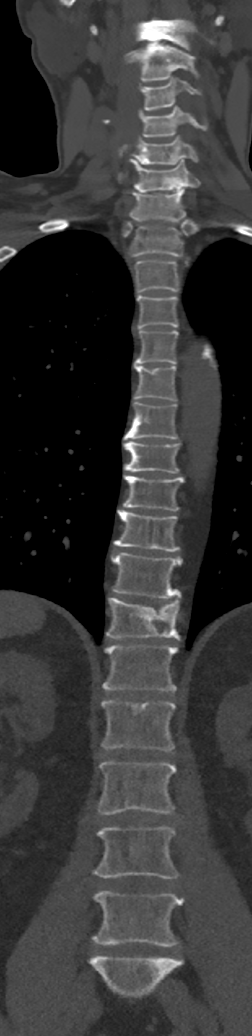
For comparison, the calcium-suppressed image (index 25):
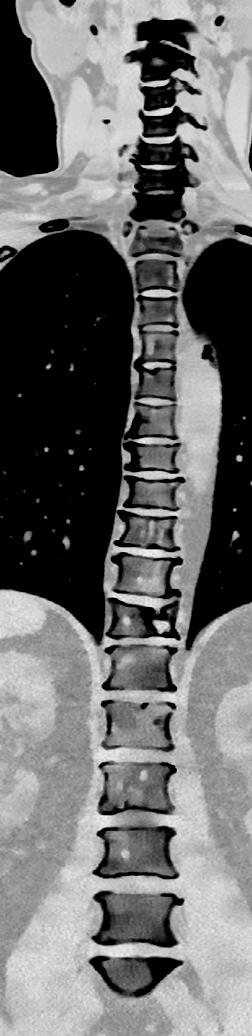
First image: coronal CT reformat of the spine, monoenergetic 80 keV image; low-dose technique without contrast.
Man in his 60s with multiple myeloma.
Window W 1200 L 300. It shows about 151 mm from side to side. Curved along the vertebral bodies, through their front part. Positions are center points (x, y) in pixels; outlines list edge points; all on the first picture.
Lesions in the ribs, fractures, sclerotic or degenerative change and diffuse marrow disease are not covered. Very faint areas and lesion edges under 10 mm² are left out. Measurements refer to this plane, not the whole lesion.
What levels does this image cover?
The image shows C1 to L5.
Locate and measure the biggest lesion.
Focal osteolytic lesion, 12 mm, at center (125, 662).
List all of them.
Focal osteolytic lesion, 10 mm, at center (150, 346).
Focal osteolytic lesion, 4 mm, at center (142, 534).
Focal osteolytic lesion, 7 mm, at center (126, 620).
Focal osteolytic lesion, 9 mm, at center (161, 627).
Focal osteolytic lesion, 12 mm, at center (125, 662).
Focal osteolytic lesion, 6 mm, at center (124, 852).